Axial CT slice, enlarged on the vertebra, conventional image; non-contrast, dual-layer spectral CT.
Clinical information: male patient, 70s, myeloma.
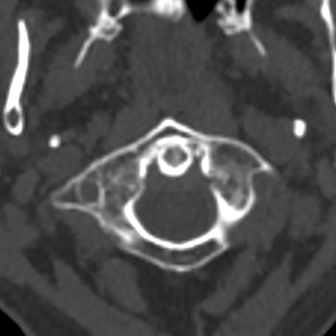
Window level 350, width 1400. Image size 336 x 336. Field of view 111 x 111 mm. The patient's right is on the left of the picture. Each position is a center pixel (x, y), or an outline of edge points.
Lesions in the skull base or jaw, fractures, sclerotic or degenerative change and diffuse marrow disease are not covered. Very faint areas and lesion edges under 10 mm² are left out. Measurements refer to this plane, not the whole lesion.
The slice cuts parts of C1 and C2.
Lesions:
No focal lytic lesion is marked on this image.